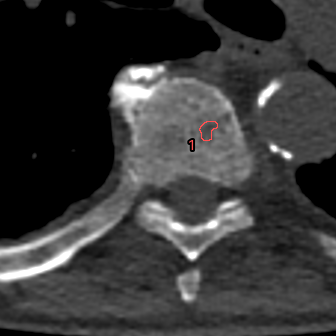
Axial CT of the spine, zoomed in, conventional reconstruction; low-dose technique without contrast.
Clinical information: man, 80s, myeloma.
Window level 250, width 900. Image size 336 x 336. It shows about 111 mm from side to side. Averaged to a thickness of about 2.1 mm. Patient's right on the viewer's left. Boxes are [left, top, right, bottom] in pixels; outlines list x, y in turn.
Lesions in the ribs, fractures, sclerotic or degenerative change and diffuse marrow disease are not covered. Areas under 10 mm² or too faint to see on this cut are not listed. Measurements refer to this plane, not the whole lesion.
Thoracic spine.
The slice cuts parts of T5, T6 and T7.
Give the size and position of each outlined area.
1. 7 mm focal lytic lesion, at [200, 122, 216, 139].